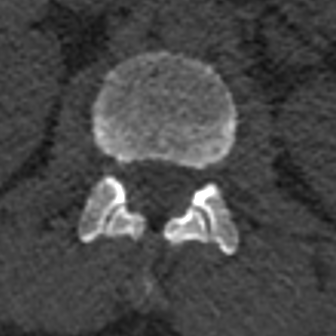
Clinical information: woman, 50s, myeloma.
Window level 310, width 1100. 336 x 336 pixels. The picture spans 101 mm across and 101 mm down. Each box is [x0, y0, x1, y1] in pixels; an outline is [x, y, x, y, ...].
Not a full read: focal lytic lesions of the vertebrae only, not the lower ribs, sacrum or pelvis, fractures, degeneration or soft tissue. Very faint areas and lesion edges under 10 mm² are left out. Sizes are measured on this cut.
Transverse CT image centered on the spine, standard (polyenergetic) image; non-contrast, dual-layer spectral CT.
The slice lies in the lumbar spine.
Levels in the slice: L1 and L2.
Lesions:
No lytic lesion was outlined on this cut.